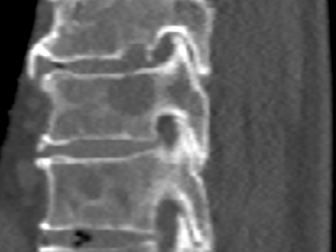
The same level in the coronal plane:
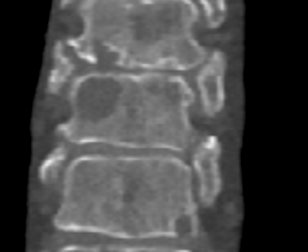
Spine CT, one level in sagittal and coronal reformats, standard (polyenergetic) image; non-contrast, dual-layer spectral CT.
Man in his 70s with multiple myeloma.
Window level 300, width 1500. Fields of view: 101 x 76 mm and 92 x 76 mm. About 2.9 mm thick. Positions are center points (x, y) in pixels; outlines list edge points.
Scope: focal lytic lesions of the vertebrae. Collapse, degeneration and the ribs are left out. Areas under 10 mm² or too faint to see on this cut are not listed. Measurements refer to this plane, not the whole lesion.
Thoracic spine.
The pictures are centered on T9. Also in view: T8, T10 and T11.
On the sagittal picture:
[{"label": "osteolytic lesion", "size": "14 by 12 mm", "location": "center (130, 95)"},
{"label": "osteolytic lesion", "size": "7 by 6 mm", "location": "center (89, 185)"},
{"label": "osteolytic lesion", "size": "7 by 4 mm", "location": "center (121, 197)"}]
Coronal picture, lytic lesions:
[{"label": "osteolytic lesion", "size": "16 by 12 mm", "location": "center (99, 98)"},
{"label": "osteolytic lesion", "size": "6 by 5 mm", "location": "center (182, 225)"}]
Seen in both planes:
The lesion at center (130, 95) (sagittal) is the one at center (99, 98) (coronal): 14 mm front to back, 14 mm side to side, 12 mm tall.